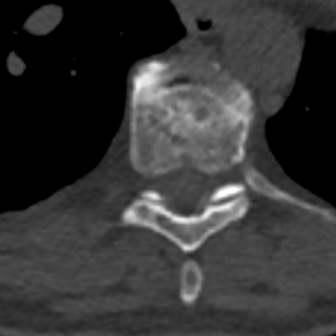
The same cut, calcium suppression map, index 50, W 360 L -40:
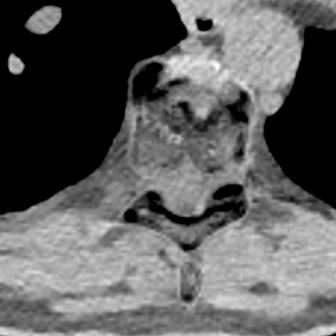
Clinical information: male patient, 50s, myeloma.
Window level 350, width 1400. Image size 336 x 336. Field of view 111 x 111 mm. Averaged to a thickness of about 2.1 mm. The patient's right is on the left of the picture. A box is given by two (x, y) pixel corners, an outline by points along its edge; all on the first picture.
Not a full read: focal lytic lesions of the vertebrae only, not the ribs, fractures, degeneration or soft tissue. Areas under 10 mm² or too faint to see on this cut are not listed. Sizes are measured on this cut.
Top picture: axial CT of the spine, zoomed in, conventional reconstruction; unenhanced low-dose dual-energy scan.
Region: thoracic spine.
The slice cuts parts of T8, T9 and T10.
T9 lies at (124, 61)-(250, 252).
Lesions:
Focal osteolytic lesion, 9 mm, outline (140, 138) (152, 138) (153, 140) (151, 149) (153, 158) (149, 163) (139, 162).
Summary: one focal osteolytic lesion.